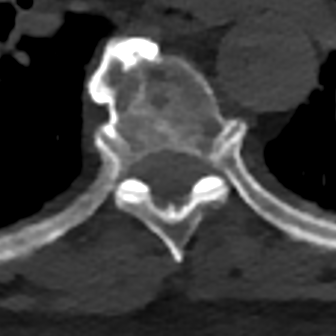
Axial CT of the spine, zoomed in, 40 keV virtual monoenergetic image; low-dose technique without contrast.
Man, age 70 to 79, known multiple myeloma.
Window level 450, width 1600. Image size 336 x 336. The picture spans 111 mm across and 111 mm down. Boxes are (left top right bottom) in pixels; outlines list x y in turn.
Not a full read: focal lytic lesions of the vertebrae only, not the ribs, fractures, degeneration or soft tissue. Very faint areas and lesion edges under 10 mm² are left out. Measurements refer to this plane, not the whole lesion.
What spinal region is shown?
Region: thoracic spine.
Levels in the slice: T7 and T8.
T7 lies at (89 40 233 260).
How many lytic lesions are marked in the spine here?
Four focal osteolytic lesions.
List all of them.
- Focal osteolytic lesion, 1.5 x 0.9 cm, outline (117 64 120 65 123 73 138 80 138 88 130 94 129 101 123 110 118 108 120 85 112 84 109 80 110 71).
- Focal osteolytic lesion, 0.9 x 0.4 cm, at (145 68 169 81).
- Focal osteolytic lesion, 0.6 x 0.4 cm, at (151 94 167 107).
- Focal osteolytic lesion, 0.7 x 0.6 cm, at (202 118 221 137).